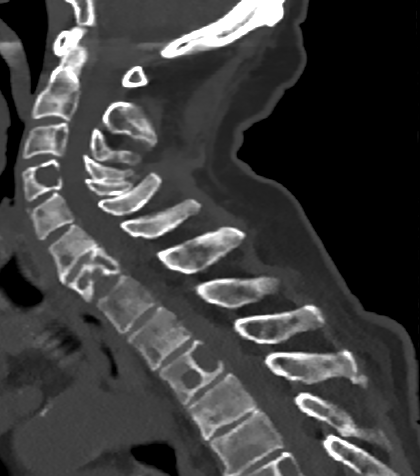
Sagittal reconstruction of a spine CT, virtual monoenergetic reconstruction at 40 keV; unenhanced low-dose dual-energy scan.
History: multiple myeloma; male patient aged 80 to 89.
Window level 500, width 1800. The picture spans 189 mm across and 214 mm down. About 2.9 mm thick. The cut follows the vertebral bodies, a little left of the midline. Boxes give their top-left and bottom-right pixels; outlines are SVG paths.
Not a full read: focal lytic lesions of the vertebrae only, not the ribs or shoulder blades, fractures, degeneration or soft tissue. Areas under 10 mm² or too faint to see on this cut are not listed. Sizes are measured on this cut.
The image shows C1 to T6.
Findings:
0.7 x 0.4 cm focal osteolytic lesion, at x1=55 y1=129 x2=63 y2=144. 1.1 x 1.0 cm focal osteolytic lesion, at x1=36 y1=165 x2=59 y2=186. Focal osteolytic lesion, 0.5 x 0.4 cm, at x1=62 y1=255 x2=71 y2=264. 1.2 x 0.6 cm focal osteolytic lesion, seen as 2 separate areas, of which the first was measured, x1=79 y1=269 x2=103 y2=288 and x1=95 y1=257 x2=114 y2=269. 0.7 x 0.4 cm focal osteolytic lesion, at x1=110 y1=301 x2=123 y2=315. 0.5 x 0.3 cm focal osteolytic lesion, at x1=151 y1=348 x2=158 y2=359. 0.9 x 0.8 cm focal osteolytic lesion, at x1=181 y1=369 x2=200 y2=388. Focal osteolytic lesion, 1.4 x 1.0 cm, at x1=192 y1=345 x2=217 y2=371. Partly visible focal osteolytic lesion, at x1=279 y1=458 x2=298 y2=475.
In all, nine focal osteolytic lesions on this image.